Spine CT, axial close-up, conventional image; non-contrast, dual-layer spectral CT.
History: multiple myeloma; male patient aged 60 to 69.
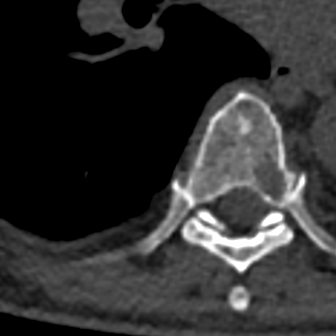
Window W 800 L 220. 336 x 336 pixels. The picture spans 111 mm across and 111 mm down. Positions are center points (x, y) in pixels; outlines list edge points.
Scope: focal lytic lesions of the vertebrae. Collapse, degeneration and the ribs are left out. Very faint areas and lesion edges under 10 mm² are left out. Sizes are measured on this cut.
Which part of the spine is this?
Region: thoracic spine.
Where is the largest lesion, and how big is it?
Lytic lesion, 15 x 8 mm, outline (266, 154) (271, 157) (275, 167) (283, 175) (280, 196) (265, 193) (253, 173) (253, 170) (264, 161).
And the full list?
Lytic lesion, 13 x 8 mm, outline (217, 128) (223, 129) (231, 136) (234, 144) (224, 148) (214, 164) (209, 165) (207, 164) (207, 146) (213, 145) (221, 137) (215, 131).
Lytic lesion, 15 x 8 mm, outline (266, 154) (271, 157) (275, 167) (283, 175) (280, 196) (265, 193) (253, 173) (253, 170) (264, 161).